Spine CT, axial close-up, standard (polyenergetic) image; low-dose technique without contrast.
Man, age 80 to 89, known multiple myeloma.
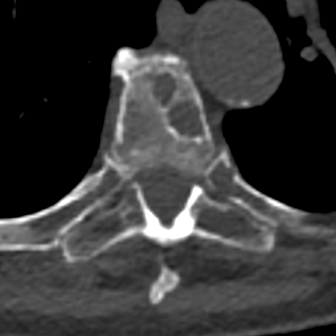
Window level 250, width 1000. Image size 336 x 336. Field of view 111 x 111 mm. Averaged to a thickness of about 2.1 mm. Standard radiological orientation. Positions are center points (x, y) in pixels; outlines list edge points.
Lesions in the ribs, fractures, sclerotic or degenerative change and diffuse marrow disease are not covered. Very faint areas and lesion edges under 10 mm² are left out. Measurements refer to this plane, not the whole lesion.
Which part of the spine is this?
Thoracic spine.
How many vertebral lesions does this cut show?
Two focal lytic lesions.
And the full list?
- Focal lytic lesion, 13 x 10 mm, seen as 2 separate areas, of which the first was measured, center (184, 119) and center (164, 88).
- Focal lytic lesion, 20 x 8 mm, at center (227, 223).